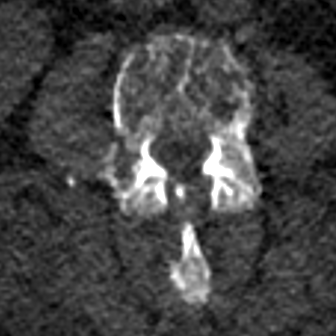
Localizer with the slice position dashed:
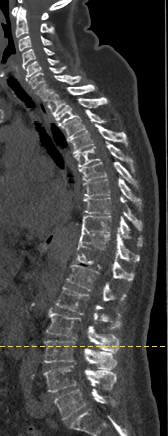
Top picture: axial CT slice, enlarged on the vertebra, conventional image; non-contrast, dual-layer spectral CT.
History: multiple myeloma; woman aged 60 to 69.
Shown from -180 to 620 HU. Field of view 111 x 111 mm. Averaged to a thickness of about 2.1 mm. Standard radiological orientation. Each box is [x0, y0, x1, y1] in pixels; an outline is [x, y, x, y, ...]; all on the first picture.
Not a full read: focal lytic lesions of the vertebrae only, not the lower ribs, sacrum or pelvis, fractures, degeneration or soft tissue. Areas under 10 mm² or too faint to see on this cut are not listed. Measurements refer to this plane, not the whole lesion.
Levels in the slice: L2 and L3.
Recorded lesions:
11 x 6 mm focal lytic lesion, at [129, 45, 149, 77].
18 x 8 mm focal lytic lesion, in 4 parts (size of the first), outline [173, 40, 187, 46, 187, 57, 181, 72, 175, 79, 175, 84, 166, 93, 162, 93, 153, 81, 164, 78, 167, 69, 167, 53], [212, 96, 240, 119], [212, 68, 240, 92] and [185, 72, 205, 91].